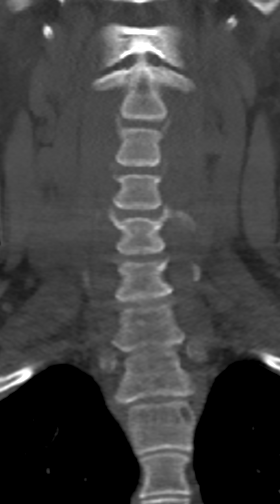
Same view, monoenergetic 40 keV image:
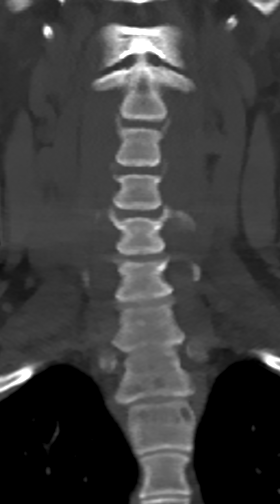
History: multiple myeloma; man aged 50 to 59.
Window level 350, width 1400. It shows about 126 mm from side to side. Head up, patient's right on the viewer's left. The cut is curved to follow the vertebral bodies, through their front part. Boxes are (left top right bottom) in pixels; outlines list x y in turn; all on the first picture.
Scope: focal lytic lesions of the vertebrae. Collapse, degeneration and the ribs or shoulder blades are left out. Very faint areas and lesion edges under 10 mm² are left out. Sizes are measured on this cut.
First image: coronal reconstruction of a spine CT, conventional image; non-contrast, dual-layer spectral CT.
Levels shown: C1 to T4.
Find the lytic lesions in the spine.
Focal lytic lesion, 6 by 5 mm, at (137 79 147 89). 6 by 4 mm focal lytic lesion, at (180 408 190 420).
Summary: two focal lytic lesions.